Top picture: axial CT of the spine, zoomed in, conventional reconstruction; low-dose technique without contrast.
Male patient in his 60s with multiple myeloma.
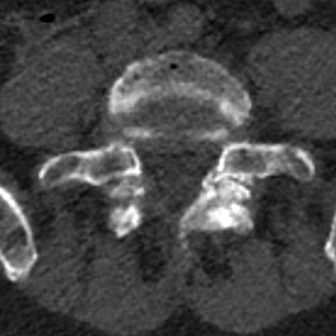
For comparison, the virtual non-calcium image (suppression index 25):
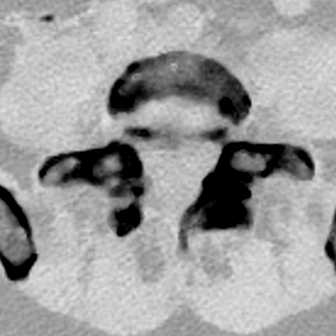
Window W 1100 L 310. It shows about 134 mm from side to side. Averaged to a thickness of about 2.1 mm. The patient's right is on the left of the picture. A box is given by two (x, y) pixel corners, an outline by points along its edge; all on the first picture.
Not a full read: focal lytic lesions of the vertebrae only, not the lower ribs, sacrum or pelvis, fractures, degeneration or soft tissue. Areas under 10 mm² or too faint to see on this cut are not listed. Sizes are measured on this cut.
Region: lumbar spine.
Levels in the slice: L4 and L5.
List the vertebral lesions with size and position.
No lytic lesion is recorded on this cut.